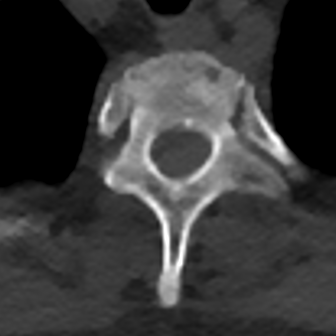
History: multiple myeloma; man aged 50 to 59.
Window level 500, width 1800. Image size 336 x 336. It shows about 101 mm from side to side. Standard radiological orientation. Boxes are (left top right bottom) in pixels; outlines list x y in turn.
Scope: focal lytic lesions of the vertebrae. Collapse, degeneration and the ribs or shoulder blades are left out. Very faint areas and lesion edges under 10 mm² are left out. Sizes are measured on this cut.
Axial CT of the spine, zoomed in, monoenergetic 40 keV image; non-contrast, dual-layer spectral CT.
Region: thoracic spine.
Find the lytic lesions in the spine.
No lytic lesion was outlined on this cut.